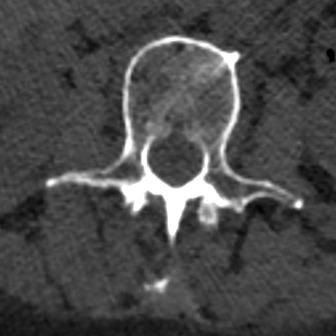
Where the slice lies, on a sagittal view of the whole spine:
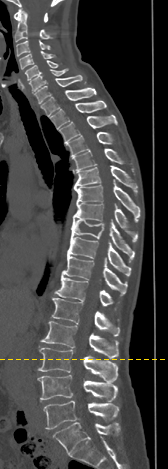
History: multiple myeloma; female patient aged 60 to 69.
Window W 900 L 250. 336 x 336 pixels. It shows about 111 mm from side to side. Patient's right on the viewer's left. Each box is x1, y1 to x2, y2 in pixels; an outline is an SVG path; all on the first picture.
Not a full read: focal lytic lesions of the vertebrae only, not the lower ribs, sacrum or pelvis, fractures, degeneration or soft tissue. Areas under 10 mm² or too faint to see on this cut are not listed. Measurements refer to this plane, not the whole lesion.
First image: spine CT, axial close-up, standard (polyenergetic) image; non-contrast, dual-layer spectral CT.
The slice cuts parts of L2 and L3.
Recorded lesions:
| Label | Size on this cut | Position |
|---|---|---|
| osteolytic lesion | 6 x 5 mm | x1=131 y1=67 x2=146 y2=82 |